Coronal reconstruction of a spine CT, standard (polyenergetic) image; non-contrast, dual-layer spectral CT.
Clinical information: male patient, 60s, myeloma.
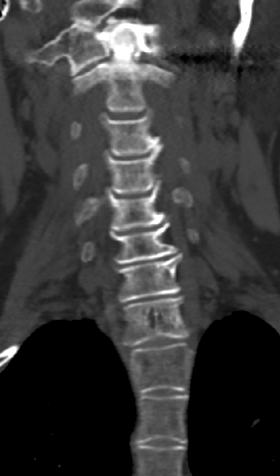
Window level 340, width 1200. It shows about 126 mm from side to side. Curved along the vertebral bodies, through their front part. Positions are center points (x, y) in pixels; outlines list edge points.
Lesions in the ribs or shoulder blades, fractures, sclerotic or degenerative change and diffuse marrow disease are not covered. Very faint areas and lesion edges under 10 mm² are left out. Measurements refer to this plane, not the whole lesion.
Vertebrae in view: C1 to T4.
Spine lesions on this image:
6 mm focal lytic lesion, at center (123, 82). 5 mm focal lytic lesion, at center (134, 217). 8 mm focal lytic lesion, at center (141, 244). Focal lytic lesion, 8 mm, at center (151, 319).
Total: four focal lytic lesions.